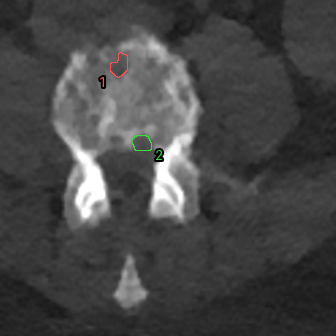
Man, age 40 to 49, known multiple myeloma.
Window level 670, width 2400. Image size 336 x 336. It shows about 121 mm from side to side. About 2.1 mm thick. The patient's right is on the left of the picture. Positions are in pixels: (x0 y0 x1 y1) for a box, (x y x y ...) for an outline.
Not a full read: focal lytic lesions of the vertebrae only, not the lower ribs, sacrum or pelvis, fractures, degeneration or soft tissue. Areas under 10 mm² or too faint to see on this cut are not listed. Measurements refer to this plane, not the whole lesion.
Axial CT slice, enlarged on the vertebra, monoenergetic 40 keV image; low-dose, no contrast.
Region: lumbar spine.
The vertebra's cross-section is at (51 36 202 228).
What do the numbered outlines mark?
1. Focal lytic lesion, 0.8 x 0.6 cm, at (111 53 126 76).
2. Focal lytic lesion, 0.7 x 0.5 cm, at (132 136 150 149).